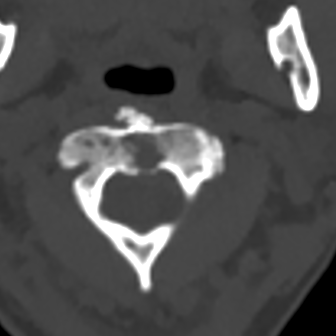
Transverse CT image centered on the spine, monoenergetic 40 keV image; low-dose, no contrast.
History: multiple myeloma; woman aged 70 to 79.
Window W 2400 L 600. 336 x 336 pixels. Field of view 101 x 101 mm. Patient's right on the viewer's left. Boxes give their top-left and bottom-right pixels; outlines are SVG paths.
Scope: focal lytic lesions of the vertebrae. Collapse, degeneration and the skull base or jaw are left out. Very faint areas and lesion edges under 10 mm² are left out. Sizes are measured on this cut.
Level: C2.
The vertebra's cross-section is at x1=59 y1=110 x2=221 y2=290.
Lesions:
[{"label": "osteolytic lesion", "size": "13 x 9 mm", "location": "x1=121 y1=134 x2=162 y2=168"}]